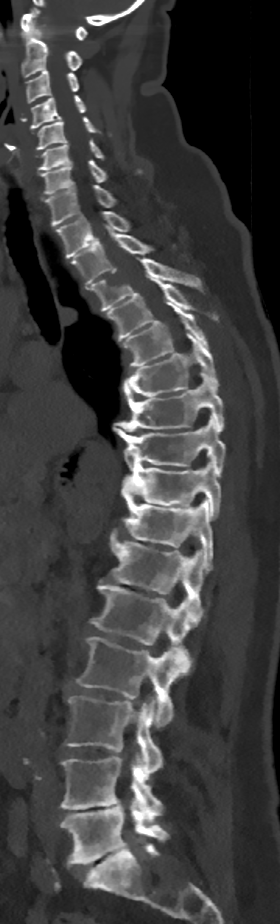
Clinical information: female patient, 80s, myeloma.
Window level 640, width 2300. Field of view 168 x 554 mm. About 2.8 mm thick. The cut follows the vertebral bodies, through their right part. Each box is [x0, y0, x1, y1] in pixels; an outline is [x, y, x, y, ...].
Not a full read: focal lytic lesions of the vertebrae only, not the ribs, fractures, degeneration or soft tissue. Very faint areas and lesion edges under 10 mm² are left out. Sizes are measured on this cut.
Sagittal CT reformat of the spine, 40 keV virtual monoenergetic image; low-dose, no contrast.
Vertebrae in view: C1 to L5.
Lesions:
| Label | Size on this cut | Position |
|---|---|---|
| focal lytic lesion | 15 mm | seen as 2 separate areas, of which the first was measured, [100, 272, 123, 286] and [105, 292, 117, 300] |